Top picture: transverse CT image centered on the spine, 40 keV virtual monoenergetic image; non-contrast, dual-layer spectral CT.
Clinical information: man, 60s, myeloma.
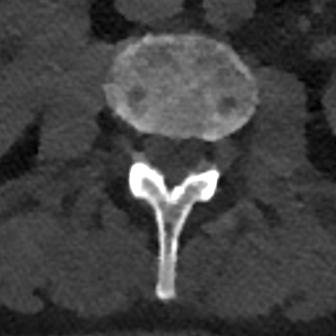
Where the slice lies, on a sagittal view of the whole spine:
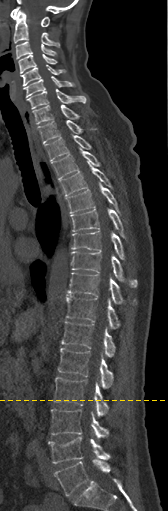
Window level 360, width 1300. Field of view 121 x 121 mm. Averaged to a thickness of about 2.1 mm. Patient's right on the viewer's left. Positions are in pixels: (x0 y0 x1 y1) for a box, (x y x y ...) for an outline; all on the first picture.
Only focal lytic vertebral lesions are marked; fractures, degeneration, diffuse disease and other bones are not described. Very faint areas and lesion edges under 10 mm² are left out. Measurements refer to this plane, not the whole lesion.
The slice passes through L2.
The vertebra's cross-section is at (104 37 257 300).
Lesions:
- 0.6 x 0.5 cm lytic lesion, at (127 86 144 101).
- 0.8 x 0.6 cm lytic lesion, at (216 97 236 112).